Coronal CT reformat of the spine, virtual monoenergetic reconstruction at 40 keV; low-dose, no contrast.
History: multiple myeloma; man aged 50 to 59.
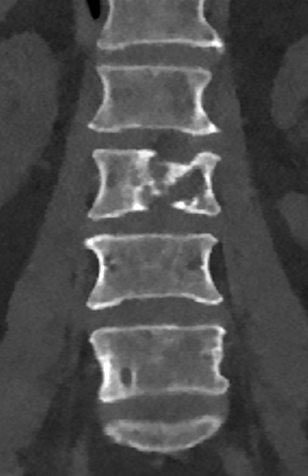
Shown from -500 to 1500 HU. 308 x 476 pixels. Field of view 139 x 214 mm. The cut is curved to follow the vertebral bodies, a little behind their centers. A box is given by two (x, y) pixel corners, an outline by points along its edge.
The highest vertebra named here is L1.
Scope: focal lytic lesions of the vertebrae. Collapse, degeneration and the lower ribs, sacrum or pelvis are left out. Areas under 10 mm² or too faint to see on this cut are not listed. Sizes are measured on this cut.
Vertebrae in view: L1 to L5.
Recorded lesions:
[{"label": "lytic lesion", "size": "partly visible", "location": "(177, 0)-(198, 11)"},
{"label": "lytic lesion", "size": "1.0 x 0.4 cm", "location": "(111, 92)-(133, 100)"},
{"label": "lytic lesion", "size": "0.6 x 0.4 cm", "location": "(106, 174)-(115, 187)"},
{"label": "lytic lesion", "size": "3.0 x 1.4 cm", "location": "seen as 2 separate areas, of which the first was measured, outline (196, 169) (202, 172) (204, 178) (202, 200) (192, 197) (173, 201) (166, 206) (154, 206) (147, 204) (143, 199) (141, 193) (143, 186) (150, 188) (148, 192) (151, 195) (167, 194) (170, 186) (174, 185) (181, 178) (188, 177) and outline (152, 158) (160, 160) (167, 167) (167, 170) (159, 180) (163, 185) (163, 188) (158, 188) (158, 182) (152, 176) (153, 172) (148, 170) (149, 162)"},
{"label": "lytic lesion", "size": "0.8 x 0.5 cm", "location": "(104, 254)-(115, 271)"},
{"label": "lytic lesion", "size": "0.8 x 0.5 cm", "location": "(186, 257)-(200, 270)"},
{"label": "lytic lesion", "size": "0.9 x 0.5 cm", "location": "(121, 368)-(131, 386)"}]